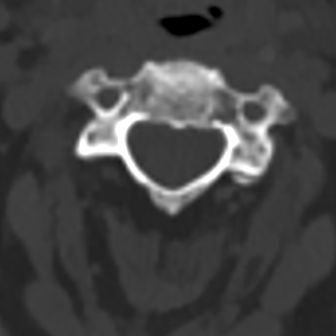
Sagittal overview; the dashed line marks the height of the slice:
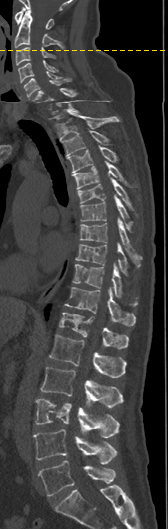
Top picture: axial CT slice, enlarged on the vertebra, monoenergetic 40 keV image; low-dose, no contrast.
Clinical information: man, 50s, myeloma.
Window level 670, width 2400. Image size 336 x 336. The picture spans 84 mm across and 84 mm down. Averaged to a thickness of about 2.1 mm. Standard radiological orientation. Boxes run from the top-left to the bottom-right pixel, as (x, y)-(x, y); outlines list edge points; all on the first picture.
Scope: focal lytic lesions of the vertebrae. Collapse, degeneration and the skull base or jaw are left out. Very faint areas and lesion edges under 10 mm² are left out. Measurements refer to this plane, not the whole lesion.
This is C3.
The vertebra's cross-section is at (72, 62)-(294, 213).
Spine lesions on this image:
Osteolytic lesion, 8 by 5 mm, outline (223, 93) (235, 110) (233, 123) (217, 118) (217, 114) (224, 110) (221, 102).
Total: one osteolytic lesion.